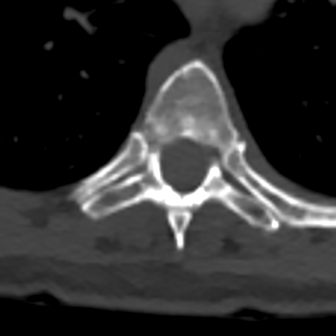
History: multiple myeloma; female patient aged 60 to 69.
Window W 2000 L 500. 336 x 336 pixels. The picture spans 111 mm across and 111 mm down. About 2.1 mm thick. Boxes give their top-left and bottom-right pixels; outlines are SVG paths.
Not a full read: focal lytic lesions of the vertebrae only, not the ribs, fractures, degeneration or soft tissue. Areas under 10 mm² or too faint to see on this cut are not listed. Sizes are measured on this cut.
Transverse CT image centered on the spine, virtual monoenergetic reconstruction at 40 keV; low-dose technique without contrast.
Thoracic spine.
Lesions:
No focal lytic lesion is marked on this image.